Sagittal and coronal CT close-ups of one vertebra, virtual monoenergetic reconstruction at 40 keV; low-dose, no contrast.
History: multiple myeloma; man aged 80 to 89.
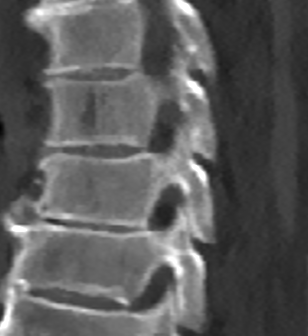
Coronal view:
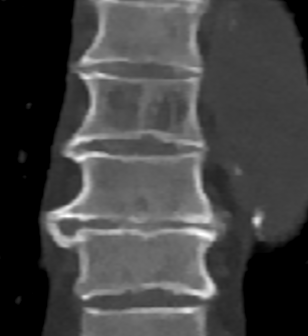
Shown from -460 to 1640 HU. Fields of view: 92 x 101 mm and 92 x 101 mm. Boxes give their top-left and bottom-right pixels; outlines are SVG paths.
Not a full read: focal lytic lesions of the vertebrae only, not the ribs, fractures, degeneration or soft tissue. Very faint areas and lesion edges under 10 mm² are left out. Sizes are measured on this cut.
The pictures show the thoracic spine.
Centered on T6. Also in view: T4, T5, T7, T8 and T9.
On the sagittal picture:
Lytic lesion, 1.1 x 0.4 cm, at x1=81 y1=89 x2=94 y2=126.
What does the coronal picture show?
- Lytic lesion, 1.0 x 0.7 cm, at x1=107 y1=85 x2=137 y2=110.
- Lytic lesion, 1.3 x 1.0 cm, at x1=153 y1=91 x2=186 y2=130.
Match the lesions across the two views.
The lesion at x1=81 y1=89 x2=94 y2=126 (sagittal) is the one at x1=153 y1=91 x2=186 y2=130 (coronal): 4 mm front to back, 10 mm side to side, 12 mm tall.